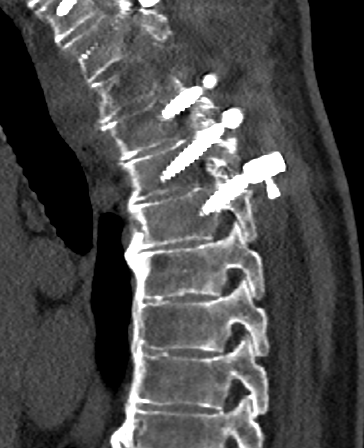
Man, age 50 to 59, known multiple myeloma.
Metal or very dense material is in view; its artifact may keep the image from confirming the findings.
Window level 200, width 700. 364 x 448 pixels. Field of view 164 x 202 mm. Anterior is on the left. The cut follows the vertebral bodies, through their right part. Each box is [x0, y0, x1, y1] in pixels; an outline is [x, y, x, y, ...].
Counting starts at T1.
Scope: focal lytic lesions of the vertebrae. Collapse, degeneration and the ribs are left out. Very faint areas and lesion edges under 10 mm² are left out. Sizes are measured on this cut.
Spine CT, sagittal reformat, standard (polyenergetic) image; non-contrast, dual-layer spectral CT.
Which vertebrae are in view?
Vertebrae in view: T1 to T10.
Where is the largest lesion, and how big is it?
19 x 15 mm focal lytic lesion, at [145, 307, 177, 346].
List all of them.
9 x 8 mm focal lytic lesion, at [151, 254, 168, 272].
19 x 15 mm focal lytic lesion, at [145, 307, 177, 346].
14 x 8 mm focal lytic lesion, at [143, 361, 162, 391].